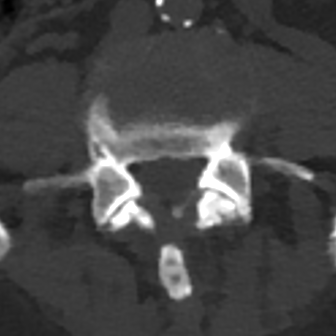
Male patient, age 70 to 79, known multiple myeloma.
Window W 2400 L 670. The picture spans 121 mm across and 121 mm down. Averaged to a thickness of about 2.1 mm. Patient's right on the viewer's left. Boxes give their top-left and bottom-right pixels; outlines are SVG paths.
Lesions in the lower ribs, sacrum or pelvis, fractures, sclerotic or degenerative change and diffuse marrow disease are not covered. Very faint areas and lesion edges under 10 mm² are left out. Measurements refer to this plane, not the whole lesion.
Axial CT slice, enlarged on the vertebra, virtual monoenergetic reconstruction at 40 keV; low-dose technique without contrast.
Lumbar spine.
Findings:
No lytic lesion is recorded on this cut.